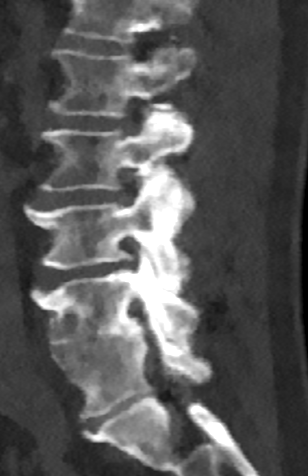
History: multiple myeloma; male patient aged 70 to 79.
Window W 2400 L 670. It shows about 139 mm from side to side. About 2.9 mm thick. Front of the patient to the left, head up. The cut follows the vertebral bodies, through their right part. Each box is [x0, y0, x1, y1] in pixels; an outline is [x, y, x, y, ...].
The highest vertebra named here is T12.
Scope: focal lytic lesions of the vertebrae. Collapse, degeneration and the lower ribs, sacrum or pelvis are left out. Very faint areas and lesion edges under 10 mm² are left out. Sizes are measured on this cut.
Sagittal reconstruction of a spine CT, monoenergetic 40 keV image; non-contrast, dual-layer spectral CT.
Vertebrae in view: T12 to L5.
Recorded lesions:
10 mm focal lytic lesion, in 2 parts (size of the first), [84, 158, 98, 179] and [87, 136, 98, 146].
9 mm focal lytic lesion, at [93, 300, 104, 317].